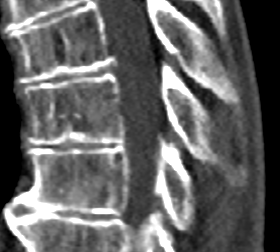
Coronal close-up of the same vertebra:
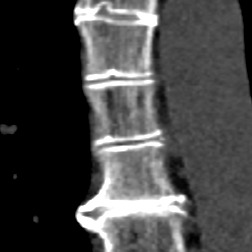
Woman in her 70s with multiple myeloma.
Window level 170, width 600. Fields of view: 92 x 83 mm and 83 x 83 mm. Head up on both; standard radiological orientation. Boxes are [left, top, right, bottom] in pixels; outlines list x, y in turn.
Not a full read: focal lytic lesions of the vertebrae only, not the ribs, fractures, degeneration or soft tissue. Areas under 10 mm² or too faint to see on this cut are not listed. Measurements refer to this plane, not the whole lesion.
Sagittal and coronal CT close-ups of one vertebra, conventional reconstruction; low-dose, no contrast.
Region: thoracic spine.
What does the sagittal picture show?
Focal osteolytic lesion, 10 x 4 mm, at [53, 33, 64, 61]. Focal osteolytic lesion, 15 x 6 mm, outline [88, 14, 94, 18, 102, 53, 99, 57, 95, 57, 95, 53, 80, 32, 80, 24, 85, 21]. 16 x 9 mm focal osteolytic lesion, seen as 2 separate areas, of which the first was measured, outline [58, 92, 66, 92, 71, 99, 74, 104, 73, 115, 76, 119, 83, 116, 86, 118, 89, 124, 86, 131, 76, 131, 72, 123, 68, 121, 66, 113, 62, 114, 64, 121, 58, 126, 55, 115, 55, 95] and [33, 95, 47, 128].
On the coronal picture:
15 x 8 mm focal osteolytic lesion, outline [109, 89, 131, 108, 128, 117, 117, 120, 113, 133, 112, 123, 107, 116, 105, 106, 105, 92].